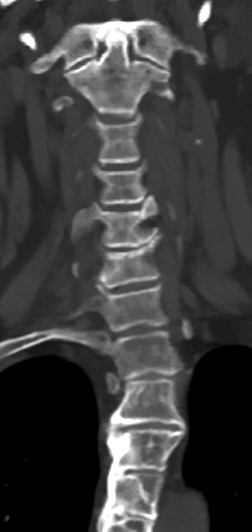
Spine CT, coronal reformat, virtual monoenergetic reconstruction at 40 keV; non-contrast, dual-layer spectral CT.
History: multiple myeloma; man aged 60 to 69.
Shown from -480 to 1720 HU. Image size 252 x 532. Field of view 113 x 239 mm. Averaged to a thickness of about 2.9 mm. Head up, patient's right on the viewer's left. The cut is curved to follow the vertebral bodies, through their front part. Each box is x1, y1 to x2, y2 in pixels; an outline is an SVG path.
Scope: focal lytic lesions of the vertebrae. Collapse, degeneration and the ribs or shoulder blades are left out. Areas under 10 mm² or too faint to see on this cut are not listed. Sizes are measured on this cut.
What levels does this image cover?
Vertebrae in view: C1 to T5.
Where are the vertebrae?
C1: x1=31 y1=20 x2=201 y2=72
C2: x1=53 y1=31 x2=172 y2=115
C3: x1=91 y1=117 x2=142 y2=163
C4: x1=94 y1=169 x2=145 y2=203
C5: x1=72 y1=197 x2=156 y2=246
C6: x1=72 y1=236 x2=179 y2=287
C7: x1=73 y1=287 x2=167 y2=331
T1: x1=109 y1=332 x2=181 y2=379
T2: x1=109 y1=379 x2=182 y2=427
T3: x1=109 y1=429 x2=182 y2=473
T4: x1=101 y1=472 x2=162 y2=518
T5: x1=97 y1=515 x2=152 y2=531
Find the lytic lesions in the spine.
- Focal lytic lesion, 6 x 2 mm, at x1=113 y1=230 x2=125 y2=234.
- Focal lytic lesion, partly visible, at x1=127 y1=521 x2=141 y2=531.